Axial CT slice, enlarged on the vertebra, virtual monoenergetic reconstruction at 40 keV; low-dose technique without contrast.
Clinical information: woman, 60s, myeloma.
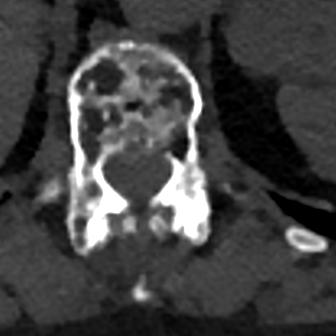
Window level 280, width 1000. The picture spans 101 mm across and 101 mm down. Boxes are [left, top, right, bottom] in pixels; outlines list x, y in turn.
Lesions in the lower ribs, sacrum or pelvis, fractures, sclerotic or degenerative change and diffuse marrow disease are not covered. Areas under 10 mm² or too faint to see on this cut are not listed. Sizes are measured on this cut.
The slice lies in the thoracic and lumbar spine.
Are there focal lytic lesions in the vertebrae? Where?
- Osteolytic lesion, 19 by 12 mm, seen as 4 separate areas, of which the first was measured, outline [84, 105, 98, 109, 104, 120, 110, 116, 110, 107, 114, 106, 121, 119, 117, 127, 110, 125, 96, 136, 99, 155, 94, 163, 87, 161, 81, 146, 81, 129, 86, 126, 81, 110], [77, 60, 125, 95], outline [159, 66, 174, 71, 172, 85, 187, 84, 192, 105, 186, 114, 182, 113, 181, 103, 177, 99, 168, 108, 154, 104, 161, 94, 160, 89, 169, 82, 164, 78, 143, 78, 139, 72, 143, 67, 154, 69] and [126, 99, 148, 114].
- Osteolytic lesion, 11 by 7 mm, at [163, 125, 187, 160].